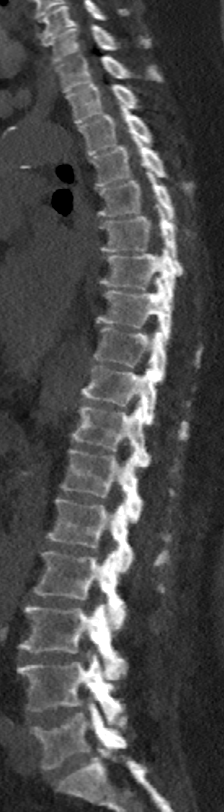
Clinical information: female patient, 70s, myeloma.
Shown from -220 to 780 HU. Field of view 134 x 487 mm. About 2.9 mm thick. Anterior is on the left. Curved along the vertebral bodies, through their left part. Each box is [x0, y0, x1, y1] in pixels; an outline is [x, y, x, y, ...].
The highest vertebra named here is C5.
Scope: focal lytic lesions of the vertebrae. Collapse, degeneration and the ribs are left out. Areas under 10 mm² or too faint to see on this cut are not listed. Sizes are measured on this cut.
Spine CT, sagittal reformat, virtual monoenergetic reconstruction at 80 keV; low-dose, no contrast.
The image shows C5 to L5.
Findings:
Lytic lesion, 10 x 5 mm, at [99, 163, 107, 176]. Lytic lesion, 8 x 6 mm, at [119, 193, 130, 204]. 16 x 9 mm lytic lesion, at [100, 374, 118, 396]. 10 x 8 mm lytic lesion, at [93, 464, 108, 477]. Lytic lesion, 12 x 9 mm, at [55, 619, 73, 633].
Total: five lytic lesions. Largest: 16 x 9 mm.